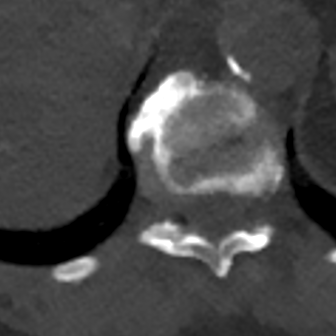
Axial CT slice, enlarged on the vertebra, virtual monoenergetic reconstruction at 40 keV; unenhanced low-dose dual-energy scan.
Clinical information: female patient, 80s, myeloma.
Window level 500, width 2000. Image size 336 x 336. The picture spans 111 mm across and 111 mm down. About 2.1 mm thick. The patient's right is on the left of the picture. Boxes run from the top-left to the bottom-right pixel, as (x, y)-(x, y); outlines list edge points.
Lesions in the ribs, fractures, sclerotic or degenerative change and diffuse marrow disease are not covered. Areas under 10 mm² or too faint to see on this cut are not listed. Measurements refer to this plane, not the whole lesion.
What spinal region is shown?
The slice lies in the thoracic spine.
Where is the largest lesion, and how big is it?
No focal lytic lesion is marked on this image.